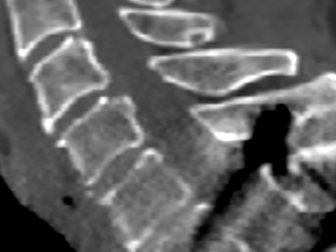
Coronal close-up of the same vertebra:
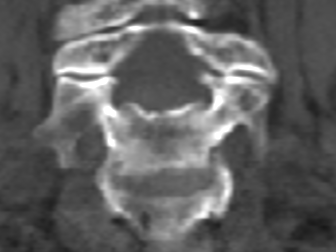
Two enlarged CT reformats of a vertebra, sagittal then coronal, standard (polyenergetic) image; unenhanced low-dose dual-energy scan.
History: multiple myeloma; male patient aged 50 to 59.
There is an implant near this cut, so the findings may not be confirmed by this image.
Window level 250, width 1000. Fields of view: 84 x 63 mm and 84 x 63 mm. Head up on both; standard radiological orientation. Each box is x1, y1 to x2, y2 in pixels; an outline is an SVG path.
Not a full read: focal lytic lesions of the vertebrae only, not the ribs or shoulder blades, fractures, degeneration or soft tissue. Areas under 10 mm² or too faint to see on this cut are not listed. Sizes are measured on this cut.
Cervical and thoracic spine.
The pictures are centered on C6. Also in view: C4, C5, C7 and T1.
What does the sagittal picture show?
[{"label": "lytic lesion", "size": "5 x 4 mm", "location": "x1=69 y1=56 x2=87 y2=73"},
{"label": "lytic lesion", "size": "5 x 4 mm", "location": "x1=108 y1=111 x2=126 y2=125"}]
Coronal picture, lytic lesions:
[{"label": "lytic lesion", "size": "8 x 3 mm", "location": "x1=147 y1=125 x2=177 y2=138"}]
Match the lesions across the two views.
The lesion at x1=108 y1=111 x2=126 y2=125 (sagittal) is the one at x1=147 y1=125 x2=177 y2=138 (coronal): 5 mm front to back, 8 mm side to side, 4 mm tall.